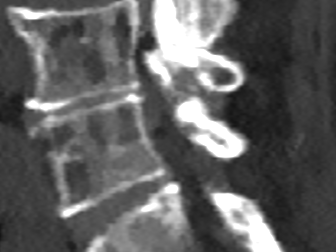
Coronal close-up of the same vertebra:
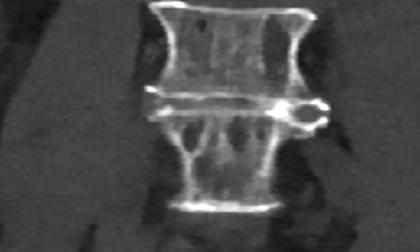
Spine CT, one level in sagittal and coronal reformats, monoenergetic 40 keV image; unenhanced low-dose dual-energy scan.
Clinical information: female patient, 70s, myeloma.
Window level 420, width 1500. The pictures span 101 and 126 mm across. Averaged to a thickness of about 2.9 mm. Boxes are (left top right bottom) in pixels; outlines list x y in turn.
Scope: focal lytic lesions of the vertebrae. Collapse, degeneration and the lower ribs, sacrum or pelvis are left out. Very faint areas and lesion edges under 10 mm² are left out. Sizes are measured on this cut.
Lumbar spine.
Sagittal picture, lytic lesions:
- 2.5 x 1.5 cm lytic lesion, in 2 parts (size of the first), outline (76 17 82 20 82 35 74 37 70 33 60 40 59 45 62 49 83 45 96 48 102 53 105 79 96 83 87 78 86 68 79 59 75 66 65 68 64 74 59 75 57 63 60 52 48 44 41 31 44 24 52 31 63 23 70 24) and (113 7 130 56).
- 0.4 x 0.3 cm lytic lesion, at (217 71 229 82).
- 1.3 x 0.8 cm lytic lesion, in 2 parts (size of the first), (64 160 89 200) and (43 125 72 148).
- 0.9 x 0.4 cm lytic lesion, at (90 117 104 143).
- 0.6 x 0.4 cm lytic lesion, at (119 107 131 126).
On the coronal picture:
- 2.4 x 0.8 cm lytic lesion, in 2 parts (size of the first), (262 15 290 95) and (197 18 206 30).
- 1.7 x 1.1 cm lytic lesion, in 3 parts (size of the first), (194 152 243 194), (226 117 248 151) and (184 120 203 151).